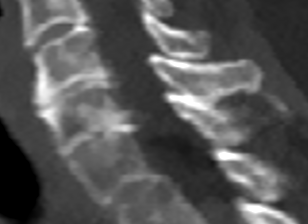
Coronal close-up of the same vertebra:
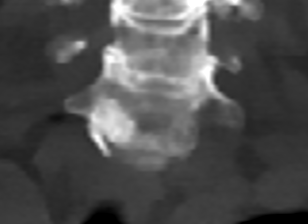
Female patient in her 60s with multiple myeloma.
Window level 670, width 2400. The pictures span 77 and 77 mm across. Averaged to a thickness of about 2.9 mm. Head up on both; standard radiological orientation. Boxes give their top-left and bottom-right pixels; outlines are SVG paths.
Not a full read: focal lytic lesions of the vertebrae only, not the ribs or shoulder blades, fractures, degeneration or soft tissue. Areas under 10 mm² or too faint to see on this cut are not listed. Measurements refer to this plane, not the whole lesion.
Sagittal and coronal CT close-ups of one vertebra, monoenergetic 40 keV image; low-dose technique without contrast.
Cervical and thoracic spine.
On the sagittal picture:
| Finding | Size | Location |
|---|---|---|
| focal osteolytic lesion | 6 by 4 mm | x1=62 y1=115 x2=80 y2=135 |
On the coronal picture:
| Finding | Size | Location |
|---|---|---|
| focal osteolytic lesion | 10 by 6 mm | x1=134 y1=109 x2=171 y2=132 |
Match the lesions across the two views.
The lesion at x1=62 y1=115 x2=80 y2=135 (sagittal) is the one at x1=134 y1=109 x2=171 y2=132 (coronal): 5 mm front to back, 9 mm side to side, 6 mm tall.